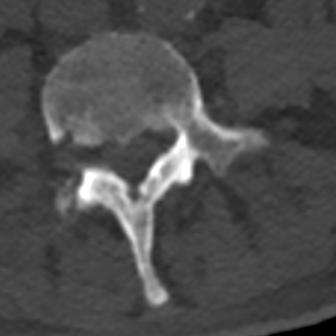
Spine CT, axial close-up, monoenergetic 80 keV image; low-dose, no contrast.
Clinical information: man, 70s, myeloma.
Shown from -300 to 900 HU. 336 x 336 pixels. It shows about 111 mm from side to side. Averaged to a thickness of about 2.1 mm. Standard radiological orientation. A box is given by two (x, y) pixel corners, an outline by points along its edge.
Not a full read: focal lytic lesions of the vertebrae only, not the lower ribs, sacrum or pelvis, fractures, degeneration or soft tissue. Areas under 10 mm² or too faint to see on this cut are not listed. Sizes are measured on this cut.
Lumbar spine.
The slice passes through L4.
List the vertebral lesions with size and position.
0.7 x 0.5 cm focal osteolytic lesion, at (73, 63)-(90, 83).